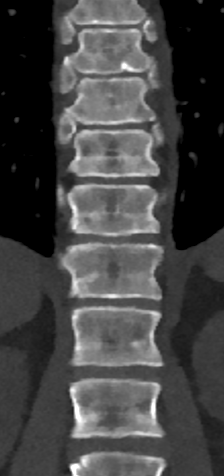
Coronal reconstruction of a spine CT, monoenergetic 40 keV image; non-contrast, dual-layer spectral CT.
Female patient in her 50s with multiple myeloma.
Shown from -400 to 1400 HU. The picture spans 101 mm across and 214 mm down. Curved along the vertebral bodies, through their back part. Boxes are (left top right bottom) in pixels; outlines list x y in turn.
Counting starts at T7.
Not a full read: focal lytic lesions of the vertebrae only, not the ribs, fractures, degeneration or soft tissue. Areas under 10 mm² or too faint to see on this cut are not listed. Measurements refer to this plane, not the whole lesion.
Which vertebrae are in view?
The image shows T7 to L3.
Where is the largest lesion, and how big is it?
12 by 9 mm osteolytic lesion, outline (111 406 118 407 116 414 122 419 122 422 116 427 109 428 100 425 99 423 108 414 107 409).
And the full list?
- 12 by 9 mm osteolytic lesion, outline (111 406 118 407 116 414 122 419 122 422 116 427 109 428 100 425 99 423 108 414 107 409).
- 6 by 3 mm osteolytic lesion, at (136 402 148 408).